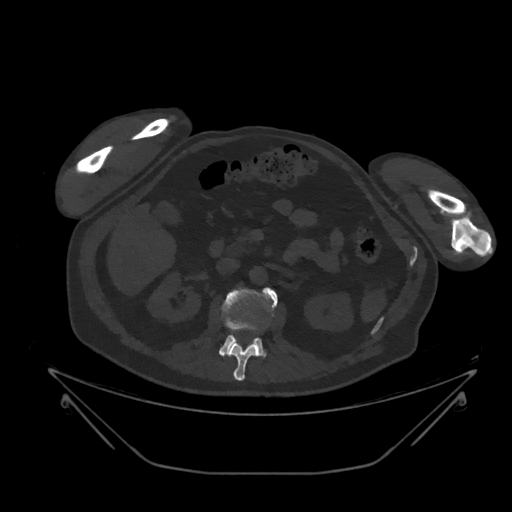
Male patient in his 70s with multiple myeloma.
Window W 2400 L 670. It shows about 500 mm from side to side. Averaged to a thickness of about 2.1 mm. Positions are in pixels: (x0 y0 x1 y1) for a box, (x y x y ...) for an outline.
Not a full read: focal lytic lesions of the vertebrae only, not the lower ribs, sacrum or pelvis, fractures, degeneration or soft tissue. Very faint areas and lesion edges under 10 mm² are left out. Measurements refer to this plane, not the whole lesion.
Transverse CT image of the body, 40 keV virtual monoenergetic image; low-dose technique without contrast.
The slice lies in the lumbar spine.
Findings:
No focal lytic lesion is marked on this image.